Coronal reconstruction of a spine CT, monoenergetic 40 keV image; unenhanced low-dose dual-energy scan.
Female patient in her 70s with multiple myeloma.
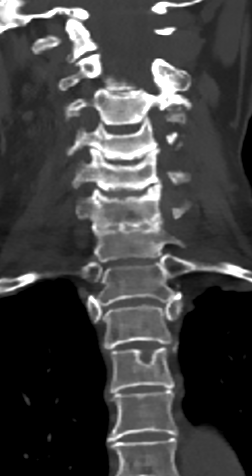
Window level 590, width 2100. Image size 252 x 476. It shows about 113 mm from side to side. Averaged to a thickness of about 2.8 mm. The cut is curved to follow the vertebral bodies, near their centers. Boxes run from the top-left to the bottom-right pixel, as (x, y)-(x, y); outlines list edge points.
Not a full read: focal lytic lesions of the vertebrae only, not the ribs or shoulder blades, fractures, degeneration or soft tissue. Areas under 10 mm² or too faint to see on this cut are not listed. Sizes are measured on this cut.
Vertebrae in view: C1 to T5.
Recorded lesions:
Lytic lesion, 6 x 3 mm, at (138, 168)-(149, 175).
Lytic lesion, 5 x 3 mm, at (111, 328)-(118, 338).